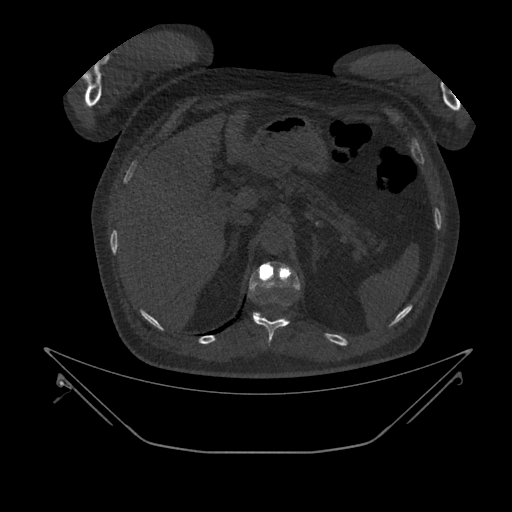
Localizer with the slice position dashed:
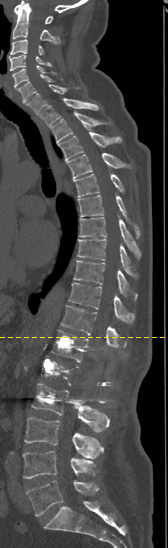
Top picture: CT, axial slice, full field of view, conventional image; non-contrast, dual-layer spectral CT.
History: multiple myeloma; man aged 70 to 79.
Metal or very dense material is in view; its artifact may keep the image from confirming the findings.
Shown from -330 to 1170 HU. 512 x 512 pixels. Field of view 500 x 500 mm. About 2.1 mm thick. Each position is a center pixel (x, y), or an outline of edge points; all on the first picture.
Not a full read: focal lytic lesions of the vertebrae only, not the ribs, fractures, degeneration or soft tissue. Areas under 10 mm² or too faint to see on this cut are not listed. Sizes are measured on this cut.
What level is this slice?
The slice cuts parts of T11 and T12.
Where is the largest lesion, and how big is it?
No lytic lesion is recorded on this cut.